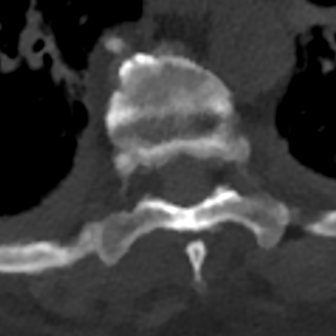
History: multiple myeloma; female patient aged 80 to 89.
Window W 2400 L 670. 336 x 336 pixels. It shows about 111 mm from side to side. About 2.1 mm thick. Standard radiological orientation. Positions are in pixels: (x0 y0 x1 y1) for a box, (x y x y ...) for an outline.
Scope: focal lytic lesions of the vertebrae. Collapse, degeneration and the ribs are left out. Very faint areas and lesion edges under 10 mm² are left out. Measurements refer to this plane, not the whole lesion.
Axial CT slice, enlarged on the vertebra, monoenergetic 40 keV image; non-contrast, dual-layer spectral CT.
The slice lies in the thoracic spine.
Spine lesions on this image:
No lytic lesion was outlined on this cut.